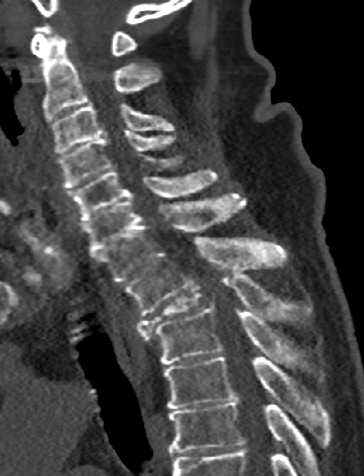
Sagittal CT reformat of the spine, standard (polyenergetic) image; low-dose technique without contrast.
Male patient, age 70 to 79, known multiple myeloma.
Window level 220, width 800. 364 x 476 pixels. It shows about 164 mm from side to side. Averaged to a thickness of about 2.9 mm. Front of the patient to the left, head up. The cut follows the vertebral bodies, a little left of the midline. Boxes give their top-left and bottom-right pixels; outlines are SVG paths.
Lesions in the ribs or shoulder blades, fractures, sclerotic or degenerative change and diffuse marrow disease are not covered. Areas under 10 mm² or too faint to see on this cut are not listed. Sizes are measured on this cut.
Vertebrae in view: C1 to T6.
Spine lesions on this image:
- 12 mm focal osteolytic lesion, at x1=87 y1=182 x2=110 y2=203.
- 5 mm focal osteolytic lesion, at x1=99 y1=226 x2=108 y2=235.